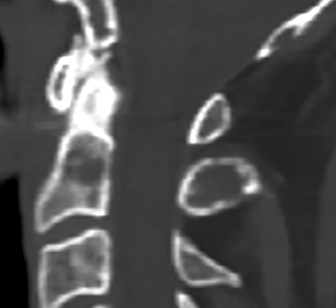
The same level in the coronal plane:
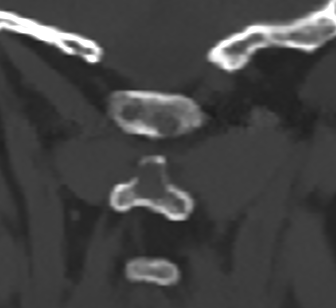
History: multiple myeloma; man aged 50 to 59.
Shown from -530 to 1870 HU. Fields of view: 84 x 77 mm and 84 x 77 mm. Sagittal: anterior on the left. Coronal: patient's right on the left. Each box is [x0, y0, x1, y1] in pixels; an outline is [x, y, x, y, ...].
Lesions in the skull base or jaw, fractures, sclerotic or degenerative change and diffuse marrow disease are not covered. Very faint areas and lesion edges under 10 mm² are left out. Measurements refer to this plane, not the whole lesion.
Two enlarged CT reformats of a vertebra, sagittal then coronal, monoenergetic 40 keV image; unenhanced low-dose dual-energy scan.
The pictures show the cervical spine.
Centered on C2. Also in view: C1 and C3.
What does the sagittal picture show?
10 by 7 mm focal osteolytic lesion, at [66, 151, 100, 183].
11 by 8 mm focal osteolytic lesion, at [199, 166, 241, 200].
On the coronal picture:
8 by 7 mm focal osteolytic lesion, at [138, 164, 164, 195].
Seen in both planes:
The lesion at [199, 166, 241, 200] (sagittal) is the one at [138, 164, 164, 195] (coronal): 11 mm front to back, 7 mm side to side, 9 mm tall.